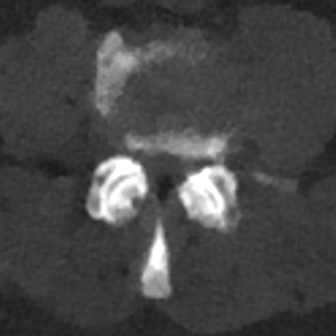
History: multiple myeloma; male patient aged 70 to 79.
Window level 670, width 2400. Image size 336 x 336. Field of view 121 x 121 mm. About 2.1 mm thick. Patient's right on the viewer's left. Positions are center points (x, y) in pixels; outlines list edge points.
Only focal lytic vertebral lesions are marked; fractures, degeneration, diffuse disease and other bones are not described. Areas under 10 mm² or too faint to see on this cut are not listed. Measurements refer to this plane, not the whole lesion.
Axial CT slice, enlarged on the vertebra, monoenergetic 40 keV image; unenhanced low-dose dual-energy scan.
Lumbar spine.
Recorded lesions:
No lytic lesion was outlined on this cut.